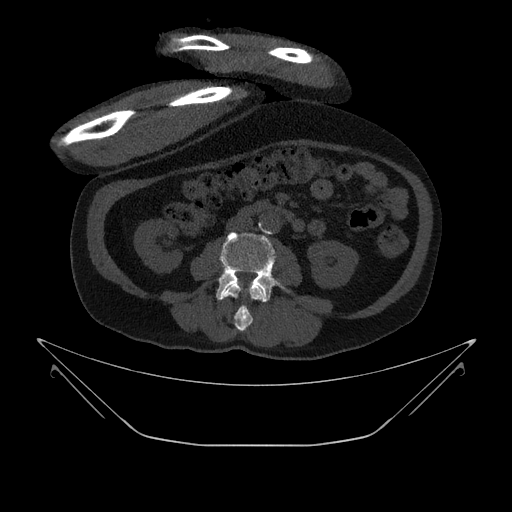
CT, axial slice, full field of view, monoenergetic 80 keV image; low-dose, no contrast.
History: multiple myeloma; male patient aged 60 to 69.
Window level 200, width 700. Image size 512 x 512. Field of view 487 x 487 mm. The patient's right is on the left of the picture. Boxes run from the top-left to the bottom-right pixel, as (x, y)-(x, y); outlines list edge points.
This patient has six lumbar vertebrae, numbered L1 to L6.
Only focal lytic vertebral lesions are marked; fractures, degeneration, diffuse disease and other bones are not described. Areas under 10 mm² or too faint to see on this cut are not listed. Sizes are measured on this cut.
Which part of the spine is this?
Lumbar spine.
Vertebra: (216, 233)-(289, 301).
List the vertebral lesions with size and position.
No lytic lesion was outlined on this cut.